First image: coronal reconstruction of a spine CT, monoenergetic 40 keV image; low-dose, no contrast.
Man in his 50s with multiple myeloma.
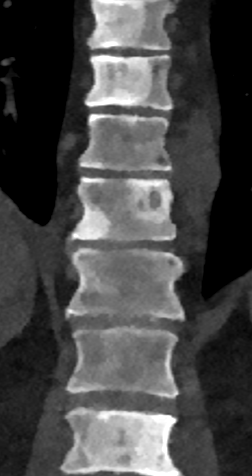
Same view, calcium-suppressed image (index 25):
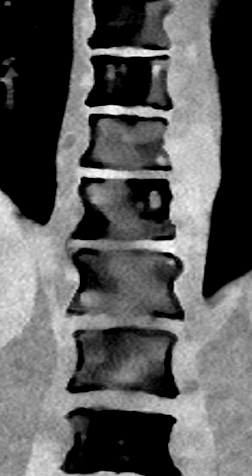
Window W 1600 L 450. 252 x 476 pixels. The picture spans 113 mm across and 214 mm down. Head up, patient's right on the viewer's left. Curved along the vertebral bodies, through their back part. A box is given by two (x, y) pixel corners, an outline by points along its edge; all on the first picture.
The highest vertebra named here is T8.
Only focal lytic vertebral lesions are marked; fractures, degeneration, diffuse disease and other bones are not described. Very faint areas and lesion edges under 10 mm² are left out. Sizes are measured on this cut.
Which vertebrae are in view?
The image shows T8 to L2.
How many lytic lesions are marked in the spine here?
Three focal lytic lesions.
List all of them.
- 0.6 x 0.3 cm focal lytic lesion, at (153, 65)-(160, 75).
- 0.5 x 0.3 cm focal lytic lesion, at (156, 157)-(166, 163).
- 0.9 x 0.5 cm focal lytic lesion, at (150, 188)-(160, 208).